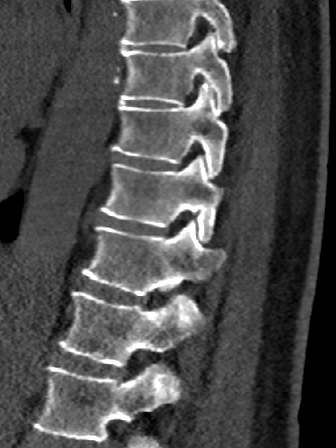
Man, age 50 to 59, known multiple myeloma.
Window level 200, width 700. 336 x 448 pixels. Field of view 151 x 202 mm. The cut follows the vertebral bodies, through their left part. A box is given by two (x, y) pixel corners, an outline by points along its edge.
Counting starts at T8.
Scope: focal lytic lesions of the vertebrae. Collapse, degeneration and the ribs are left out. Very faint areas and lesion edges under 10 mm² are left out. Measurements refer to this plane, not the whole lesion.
Spine CT, sagittal reformat, standard (polyenergetic) image; low-dose, no contrast.
Vertebrae in view: T8 to L3.
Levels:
T8: (121, 0)-(236, 51)
T9: (121, 34)-(232, 111)
T10: (114, 85)-(228, 177)
T11: (100, 156)-(220, 241)
T12: (82, 222)-(226, 294)
L1: (61, 292)-(203, 365)
L2: (35, 365)-(179, 441)
L3: (127, 437)-(161, 447)
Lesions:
- Focal osteolytic lesion, 5 x 5 mm, at (177, 84)-(187, 94).
- Focal osteolytic lesion, 10 x 4 mm, at (171, 259)-(191, 269).
- Focal osteolytic lesion, 9 x 4 mm, at (73, 396)-(93, 405).